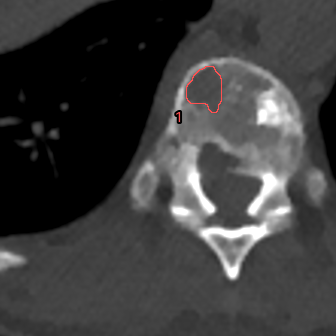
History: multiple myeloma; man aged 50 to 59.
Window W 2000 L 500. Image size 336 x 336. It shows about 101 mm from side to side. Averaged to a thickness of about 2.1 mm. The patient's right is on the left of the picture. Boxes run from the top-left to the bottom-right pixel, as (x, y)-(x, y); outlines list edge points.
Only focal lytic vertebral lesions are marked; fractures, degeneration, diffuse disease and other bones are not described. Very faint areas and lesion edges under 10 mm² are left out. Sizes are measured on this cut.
Transverse CT image centered on the spine, monoenergetic 40 keV image; non-contrast, dual-layer spectral CT.
Thoracic spine.
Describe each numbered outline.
1. Focal osteolytic lesion, 14 by 10 mm, at (187, 67)-(220, 111).